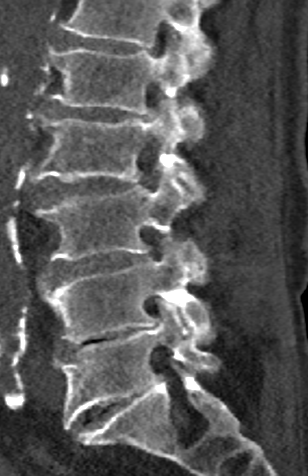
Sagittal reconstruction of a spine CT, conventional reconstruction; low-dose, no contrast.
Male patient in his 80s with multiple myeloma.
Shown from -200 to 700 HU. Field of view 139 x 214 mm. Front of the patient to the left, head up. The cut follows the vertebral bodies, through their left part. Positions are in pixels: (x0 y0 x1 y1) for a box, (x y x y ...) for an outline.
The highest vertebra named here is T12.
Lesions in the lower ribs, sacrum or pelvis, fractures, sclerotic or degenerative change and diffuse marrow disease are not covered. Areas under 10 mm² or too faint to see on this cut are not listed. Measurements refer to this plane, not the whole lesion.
Levels shown: T12 to L5.
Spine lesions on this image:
No focal lytic lesion is marked on this image.